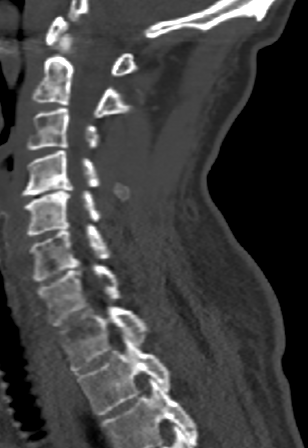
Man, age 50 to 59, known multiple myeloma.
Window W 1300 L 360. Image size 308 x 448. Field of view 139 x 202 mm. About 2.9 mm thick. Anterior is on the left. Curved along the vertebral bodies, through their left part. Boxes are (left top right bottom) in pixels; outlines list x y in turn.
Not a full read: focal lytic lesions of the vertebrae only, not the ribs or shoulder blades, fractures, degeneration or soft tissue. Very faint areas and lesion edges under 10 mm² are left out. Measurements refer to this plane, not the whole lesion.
Sagittal reconstruction of a spine CT, conventional image; unenhanced low-dose dual-energy scan.
Vertebrae in view: C1 to T4.
Recorded lesions:
Focal osteolytic lesion, 5 x 4 mm, at (38 117 47 126). Focal osteolytic lesion, 7 x 5 mm, at (44 258 54 271). 8 x 5 mm focal osteolytic lesion, seen as 2 separate areas, of which the first was measured, (68 327 83 339) and (88 327 97 334). 5 x 3 mm focal osteolytic lesion, at (105 394 113 403).
Summary: four focal osteolytic lesions.